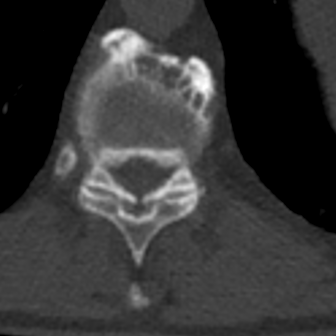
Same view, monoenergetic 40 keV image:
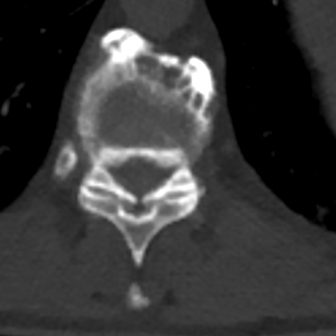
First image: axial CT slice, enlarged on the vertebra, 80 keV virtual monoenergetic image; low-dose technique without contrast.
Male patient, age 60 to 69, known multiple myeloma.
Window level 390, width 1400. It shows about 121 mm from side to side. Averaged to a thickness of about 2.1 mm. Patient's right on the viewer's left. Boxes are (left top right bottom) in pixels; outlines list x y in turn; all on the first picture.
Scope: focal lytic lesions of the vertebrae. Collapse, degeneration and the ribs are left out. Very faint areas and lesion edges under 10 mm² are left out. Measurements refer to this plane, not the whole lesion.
Region: thoracic spine.
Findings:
Focal lytic lesion, 0.7 x 0.5 cm, at (163 68 179 87).
In all, one focal lytic lesion on this image.